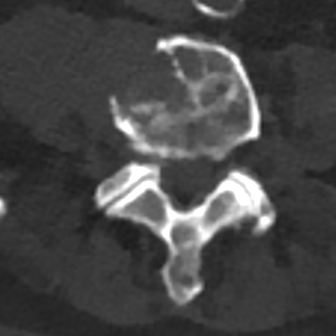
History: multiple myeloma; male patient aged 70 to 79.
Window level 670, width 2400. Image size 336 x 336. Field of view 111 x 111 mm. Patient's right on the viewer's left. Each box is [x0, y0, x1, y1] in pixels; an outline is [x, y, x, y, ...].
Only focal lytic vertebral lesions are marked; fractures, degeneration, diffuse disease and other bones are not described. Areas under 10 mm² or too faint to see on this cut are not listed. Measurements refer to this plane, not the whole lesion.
Spine CT, axial close-up, 40 keV virtual monoenergetic image; low-dose, no contrast.
The slice lies in the lumbar spine.
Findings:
Focal osteolytic lesion, 21 by 15 mm, seen as 3 separate areas, of which the first was measured, outline [162, 51, 171, 59, 174, 68, 171, 76, 186, 87, 186, 104, 179, 107, 176, 112, 168, 111, 164, 101, 155, 98, 140, 99, 145, 85, 145, 68, 148, 59, 151, 55], outline [177, 48, 192, 48, 203, 52, 218, 67, 218, 70, 209, 71, 205, 66, 199, 77, 188, 77, 175, 55] and outline [246, 100, 248, 101, 247, 121, 244, 124, 223, 124, 222, 115, 234, 103, 241, 104].
Focal osteolytic lesion, 4 by 3 mm, at [179, 276, 192, 284].